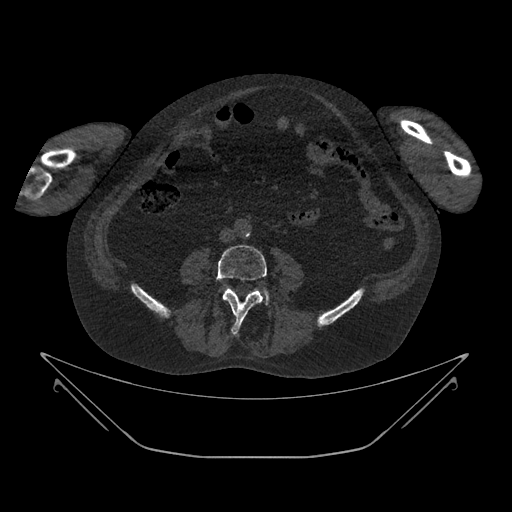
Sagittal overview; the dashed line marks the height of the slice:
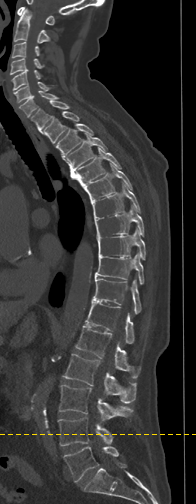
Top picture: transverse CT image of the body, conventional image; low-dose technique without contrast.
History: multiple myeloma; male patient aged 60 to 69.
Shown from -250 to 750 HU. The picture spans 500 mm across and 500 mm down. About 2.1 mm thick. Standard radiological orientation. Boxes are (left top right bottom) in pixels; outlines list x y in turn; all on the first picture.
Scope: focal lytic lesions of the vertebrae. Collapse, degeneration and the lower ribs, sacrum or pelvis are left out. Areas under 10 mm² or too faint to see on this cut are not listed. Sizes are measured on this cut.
This is L4.
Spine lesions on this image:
No lytic lesion is recorded on this cut.